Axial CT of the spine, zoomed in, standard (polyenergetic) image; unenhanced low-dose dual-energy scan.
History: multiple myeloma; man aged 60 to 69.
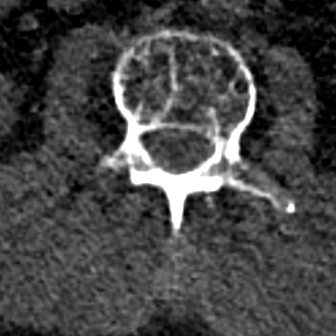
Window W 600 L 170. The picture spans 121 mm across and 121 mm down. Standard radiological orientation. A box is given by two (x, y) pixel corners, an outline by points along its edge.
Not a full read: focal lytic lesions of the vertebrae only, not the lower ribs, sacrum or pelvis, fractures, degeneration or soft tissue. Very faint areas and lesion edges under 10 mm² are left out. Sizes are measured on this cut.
Lumbar spine.
Vertebra: (102, 31)-(293, 228).
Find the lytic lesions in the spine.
8 x 5 mm focal osteolytic lesion, at (145, 91)-(160, 110). 16 x 12 mm focal osteolytic lesion, in 6 parts (size of the first), outline (176, 40) (179, 42) (200, 42) (209, 48) (208, 54) (193, 54) (188, 58) (183, 69) (185, 74) (180, 79) (178, 78) (178, 64) (175, 59), (218, 96)-(247, 124), (216, 55)-(236, 92), (167, 107)-(196, 122), (150, 53)-(168, 68) and (235, 80)-(247, 92).
In all, two focal osteolytic lesions on this image. Largest: 16 x 12 mm.